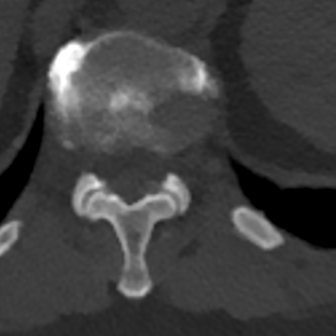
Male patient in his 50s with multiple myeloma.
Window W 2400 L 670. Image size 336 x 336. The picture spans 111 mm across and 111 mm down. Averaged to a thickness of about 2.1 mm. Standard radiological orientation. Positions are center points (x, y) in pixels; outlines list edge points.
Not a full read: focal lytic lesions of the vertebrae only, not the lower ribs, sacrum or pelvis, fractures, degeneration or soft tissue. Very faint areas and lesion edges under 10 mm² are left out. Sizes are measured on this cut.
Transverse CT image centered on the spine, 40 keV virtual monoenergetic image; low-dose, no contrast.
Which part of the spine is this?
The slice lies in the thoracic and lumbar spine.
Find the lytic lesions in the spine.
No lytic lesion was outlined on this cut.